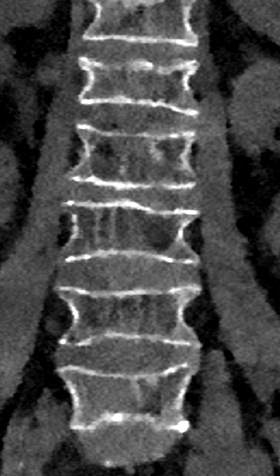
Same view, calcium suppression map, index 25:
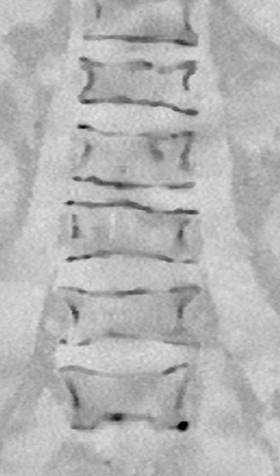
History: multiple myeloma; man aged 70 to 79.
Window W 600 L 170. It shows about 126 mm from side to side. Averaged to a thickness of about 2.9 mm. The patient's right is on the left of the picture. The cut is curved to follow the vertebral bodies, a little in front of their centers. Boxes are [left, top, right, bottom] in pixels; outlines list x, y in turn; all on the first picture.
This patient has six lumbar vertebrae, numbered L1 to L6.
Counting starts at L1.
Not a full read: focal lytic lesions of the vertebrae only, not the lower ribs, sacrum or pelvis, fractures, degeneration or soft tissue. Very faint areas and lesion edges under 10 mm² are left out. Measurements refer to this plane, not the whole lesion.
First image: coronal CT reformat of the spine, 40 keV virtual monoenergetic image; unenhanced low-dose dual-energy scan.
Levels shown: L1 to L6.
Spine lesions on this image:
[{"label": "osteolytic lesion", "size": "19 by 9 mm", "location": "outline [127, 14, 138, 19, 142, 31, 136, 34, 131, 27, 127, 27, 126, 28, 130, 32, 125, 34, 116, 34, 114, 30, 105, 34, 101, 30, 102, 28, 122, 28, 121, 20]"},
{"label": "osteolytic lesion", "size": "11 by 9 mm", "location": "[161, 140, 182, 160]"},
{"label": "osteolytic lesion", "size": "29 by 18 mm", "location": "seen as 3 separate areas, of which the first was measured, outline [118, 208, 125, 210, 129, 215, 132, 210, 138, 210, 149, 218, 171, 219, 175, 227, 171, 230, 173, 241, 166, 249, 157, 251, 148, 241, 142, 222, 138, 221, 132, 214, 126, 221, 128, 228, 125, 241, 127, 245, 121, 248, 116, 233], outline [79, 208, 84, 208, 93, 215, 93, 221, 95, 223, 91, 228, 91, 233, 93, 235, 92, 239, 95, 248, 90, 247, 89, 241, 86, 240, 82, 253, 69, 255, 68, 252, 72, 243, 76, 239, 85, 237, 83, 233, 79, 232, 79, 226, 77, 224, 79, 219] and [100, 209, 108, 226]"},
{"label": "osteolytic lesion", "size": "15 by 9 mm", "location": "seen as 3 separate areas, of which the first was measured, outline [85, 296, 95, 299, 96, 303, 91, 307, 92, 309, 97, 310, 101, 308, 95, 315, 99, 325, 86, 325, 87, 322, 81, 317, 85, 311, 83, 306, 83, 298], [122, 299, 136, 312] and [108, 302, 117, 322]"},
{"label": "osteolytic lesion", "size": "10 by 6 mm", "location": "[140, 295, 153, 316]"},
{"label": "osteolytic lesion", "size": "12 by 4 mm", "location": "[135, 407, 160, 415]"}]